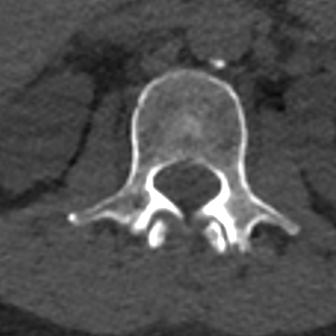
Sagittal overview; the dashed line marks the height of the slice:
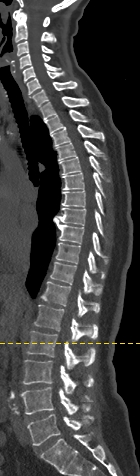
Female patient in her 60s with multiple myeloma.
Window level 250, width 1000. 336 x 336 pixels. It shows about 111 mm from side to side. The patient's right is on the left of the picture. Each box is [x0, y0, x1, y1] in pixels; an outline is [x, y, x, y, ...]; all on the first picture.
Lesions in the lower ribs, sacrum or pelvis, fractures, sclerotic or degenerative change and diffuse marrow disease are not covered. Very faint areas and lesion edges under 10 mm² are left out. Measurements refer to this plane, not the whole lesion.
Top picture: axial CT of the spine, zoomed in, conventional image; unenhanced low-dose dual-energy scan.
The slice cuts parts of L1 and L2.
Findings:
No lytic lesion was outlined on this cut.